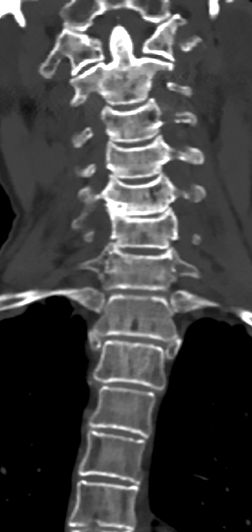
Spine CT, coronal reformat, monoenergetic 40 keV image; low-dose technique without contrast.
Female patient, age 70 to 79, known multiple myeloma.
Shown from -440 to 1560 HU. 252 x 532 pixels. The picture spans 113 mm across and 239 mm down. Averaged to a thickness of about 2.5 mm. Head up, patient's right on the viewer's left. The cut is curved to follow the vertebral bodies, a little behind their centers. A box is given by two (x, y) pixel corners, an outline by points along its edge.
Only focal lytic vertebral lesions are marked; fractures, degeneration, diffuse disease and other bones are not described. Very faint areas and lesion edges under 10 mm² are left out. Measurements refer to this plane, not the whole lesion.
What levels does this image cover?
Vertebrae in view: C1 to T5.
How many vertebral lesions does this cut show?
Five osteolytic lesions.
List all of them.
Osteolytic lesion, 8 by 4 mm, at (138, 111)-(154, 120).
Osteolytic lesion, 8 by 5 mm, at (148, 185)-(160, 200).
Osteolytic lesion, 5 by 3 mm, at (152, 367)-(158, 378).
Osteolytic lesion, 15 by 5 mm, at (86, 438)-(101, 469).
Osteolytic lesion, 12 by 3 mm, at (119, 492)-(127, 519).